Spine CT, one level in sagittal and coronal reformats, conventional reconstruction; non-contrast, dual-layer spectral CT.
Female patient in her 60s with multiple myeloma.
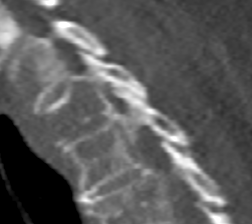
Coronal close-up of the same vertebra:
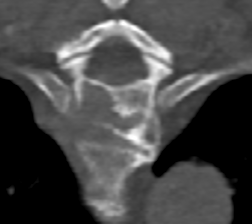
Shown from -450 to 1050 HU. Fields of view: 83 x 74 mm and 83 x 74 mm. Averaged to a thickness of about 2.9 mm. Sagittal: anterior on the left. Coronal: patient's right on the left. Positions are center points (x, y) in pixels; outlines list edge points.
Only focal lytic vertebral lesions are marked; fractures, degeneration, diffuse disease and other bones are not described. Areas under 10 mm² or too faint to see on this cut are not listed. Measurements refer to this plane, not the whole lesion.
The pictures show the cervical and thoracic spine.
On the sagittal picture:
Focal lytic lesion, 15 mm, at center (26, 78). 16 mm focal lytic lesion, at center (78, 101). 17 mm focal lytic lesion, outline (102, 135) (111, 140) (110, 147) (101, 155) (110, 161) (110, 170) (99, 180) (91, 183) (88, 173) (91, 166) (99, 163) (99, 159) (80, 157) (76, 148) (80, 143) (96, 141). 8 mm focal lytic lesion, at center (145, 193).
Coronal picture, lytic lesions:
Focal lytic lesion, 21 mm, outline (85, 85) (100, 87) (111, 99) (112, 110) (121, 118) (135, 120) (133, 125) (122, 129) (107, 122) (96, 121) (88, 126) (79, 121) (75, 116) (75, 108) (84, 98). 8 mm focal lytic lesion, at center (98, 159).
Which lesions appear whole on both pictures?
The lesion at center (78, 101) (sagittal) is the one at center (105, 107) (coronal).
The lesion at center (93, 159) (sagittal) is the one at center (98, 159) (coronal).